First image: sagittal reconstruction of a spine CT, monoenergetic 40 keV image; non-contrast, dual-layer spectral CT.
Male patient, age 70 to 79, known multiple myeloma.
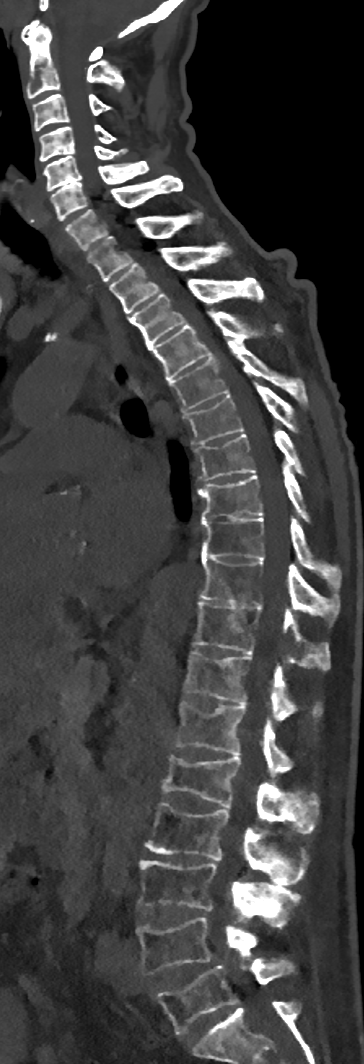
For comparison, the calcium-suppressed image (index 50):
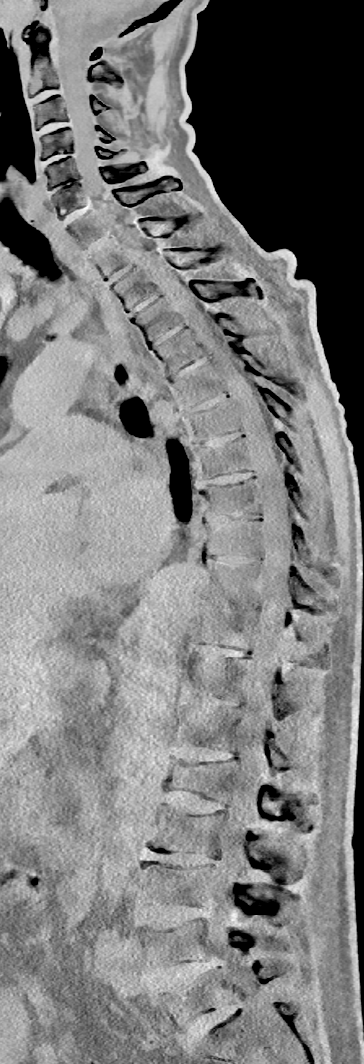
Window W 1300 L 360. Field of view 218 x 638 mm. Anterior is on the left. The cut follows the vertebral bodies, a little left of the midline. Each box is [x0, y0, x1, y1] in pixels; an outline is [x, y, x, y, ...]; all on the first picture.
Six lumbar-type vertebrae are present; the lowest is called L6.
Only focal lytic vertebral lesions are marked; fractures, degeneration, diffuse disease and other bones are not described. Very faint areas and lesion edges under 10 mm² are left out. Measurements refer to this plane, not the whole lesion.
Vertebrae in view: C1 to L6.
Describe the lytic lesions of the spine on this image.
1.9 x 0.7 cm osteolytic lesion, at [30, 64, 44, 92]. Osteolytic lesion, 1.3 x 0.4 cm, at [56, 194, 65, 214]. Osteolytic lesion, 0.9 x 0.5 cm, at [163, 345, 174, 355]. Osteolytic lesion, 1.3 x 0.9 cm, at [205, 450, 225, 465]. 1.1 x 0.6 cm osteolytic lesion, at [211, 493, 225, 506]. 1.3 x 0.8 cm osteolytic lesion, seen as 2 separate areas, of which the first was measured, [210, 524, 228, 536] and [211, 539, 221, 547]. 0.9 x 0.3 cm osteolytic lesion, at [210, 626, 224, 631]. 0.9 x 0.6 cm osteolytic lesion, at [246, 611, 255, 624]. Osteolytic lesion, 1.4 x 0.7 cm, at [205, 663, 222, 679]. 1.0 x 0.6 cm osteolytic lesion, at [165, 815, 180, 825]. Osteolytic lesion, 2.6 x 1.7 cm, seen as 2 separate areas, of which the first was measured, [145, 866, 178, 901] and outline [202, 868, 210, 868, 211, 872, 209, 877, 204, 877, 201, 881, 198, 882, 199, 891, 201, 893, 196, 899, 194, 899, 192, 892, 197, 888, 192, 883, 193, 880, 188, 876, 194, 876, 197, 871]. Osteolytic lesion, 1.1 x 0.8 cm, at [144, 933, 157, 947]. Osteolytic lesion, 1.1 x 0.9 cm, seen as 2 separate areas, of which the first was measured, [191, 945, 205, 959] and [185, 932, 201, 942]. Osteolytic lesion, 2.0 x 1.0 cm, outline [165, 996, 173, 996, 176, 1000, 179, 1000, 181, 1002, 180, 1013, 182, 1015, 188, 1016, 189, 1014, 191, 1014, 184, 1019, 183, 1023, 179, 1024, 176, 1021, 176, 1015, 171, 1011, 169, 1005, 165, 1002]. Osteolytic lesion, 1.6 x 1.1 cm, at [209, 979, 228, 1002].
Total: 15 osteolytic lesions. The largest measures 2.6 x 1.7 cm.